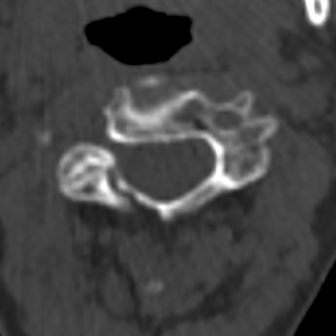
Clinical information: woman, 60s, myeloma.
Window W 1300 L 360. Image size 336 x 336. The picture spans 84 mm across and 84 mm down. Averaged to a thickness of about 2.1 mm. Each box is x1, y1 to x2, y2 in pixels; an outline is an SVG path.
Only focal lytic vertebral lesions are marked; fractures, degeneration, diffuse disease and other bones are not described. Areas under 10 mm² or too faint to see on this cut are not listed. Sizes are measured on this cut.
Transverse CT image centered on the spine, conventional reconstruction; low-dose, no contrast.
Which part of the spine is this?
Region: cervical spine.
Vertebra: x1=56 y1=87 x2=278 y2=219.
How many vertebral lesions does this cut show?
One focal lytic lesion.
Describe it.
Focal lytic lesion, 8 x 6 mm, outline M192 99L199 104L196 116L205 129H194L190 122L177 119L178 112Z.